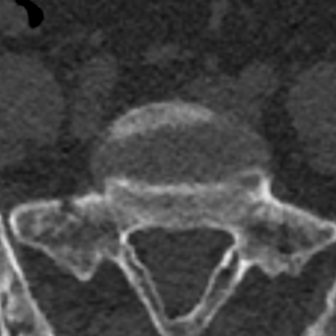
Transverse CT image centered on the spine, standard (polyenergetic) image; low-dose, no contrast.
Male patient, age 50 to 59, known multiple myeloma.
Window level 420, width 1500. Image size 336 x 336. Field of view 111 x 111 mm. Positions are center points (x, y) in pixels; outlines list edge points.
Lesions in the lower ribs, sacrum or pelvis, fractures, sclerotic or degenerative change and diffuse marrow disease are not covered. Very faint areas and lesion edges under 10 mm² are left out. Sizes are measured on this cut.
Region: lumbar spine.
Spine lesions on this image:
No lytic lesion is recorded on this cut.